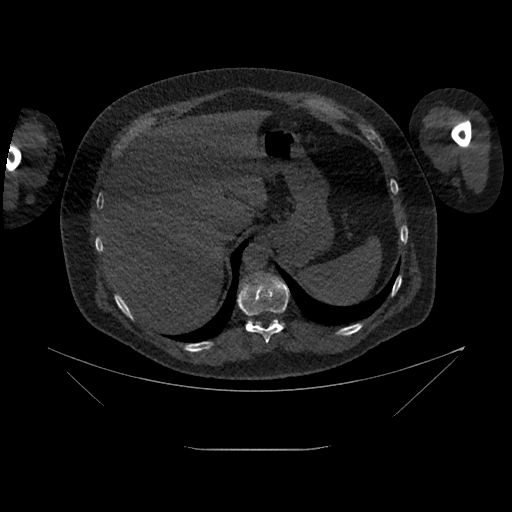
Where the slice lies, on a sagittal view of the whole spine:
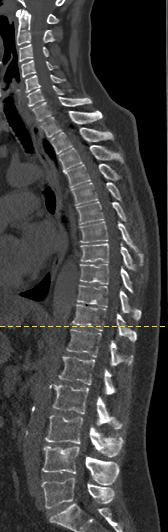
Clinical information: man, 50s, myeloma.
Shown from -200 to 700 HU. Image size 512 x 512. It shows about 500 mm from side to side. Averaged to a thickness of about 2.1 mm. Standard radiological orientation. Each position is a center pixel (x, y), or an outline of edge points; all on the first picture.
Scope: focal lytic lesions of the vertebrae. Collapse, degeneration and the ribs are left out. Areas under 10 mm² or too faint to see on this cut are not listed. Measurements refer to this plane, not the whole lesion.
First image: axial CT slice of the trunk, standard (polyenergetic) image; low-dose, no contrast.
This is T11.
Lesions:
No focal lytic lesion is marked on this image.